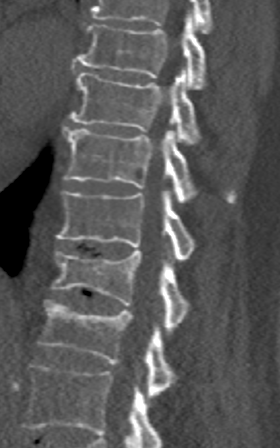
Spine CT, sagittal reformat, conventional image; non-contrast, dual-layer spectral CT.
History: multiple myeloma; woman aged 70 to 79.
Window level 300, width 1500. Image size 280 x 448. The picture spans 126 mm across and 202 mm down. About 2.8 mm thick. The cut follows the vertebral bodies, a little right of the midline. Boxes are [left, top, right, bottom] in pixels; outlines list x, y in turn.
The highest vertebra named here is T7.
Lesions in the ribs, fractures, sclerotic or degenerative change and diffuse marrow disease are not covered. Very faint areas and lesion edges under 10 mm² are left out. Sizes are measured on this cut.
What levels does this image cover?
Levels shown: T7 to L3.
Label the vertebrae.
T7: [91, 0, 212, 32]
T8: [75, 16, 205, 88]
T9: [70, 72, 199, 143]
T10: [64, 128, 234, 202]
T11: [56, 191, 193, 259]
T12: [52, 250, 187, 333]
L1: [37, 301, 172, 397]
L2: [24, 365, 161, 447]
L3: [86, 439, 129, 447]
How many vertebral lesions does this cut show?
Five osteolytic lesions.
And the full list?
Partly shown osteolytic lesion, at [106, 0, 115, 9].
9 by 6 mm osteolytic lesion, at [87, 102, 100, 119].
8 by 5 mm osteolytic lesion, at [89, 83, 102, 95].
7 by 3 mm osteolytic lesion, at [78, 140, 88, 152].
5 by 3 mm osteolytic lesion, at [136, 169, 142, 178].